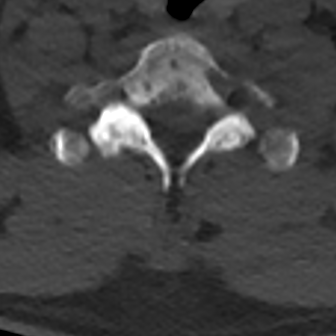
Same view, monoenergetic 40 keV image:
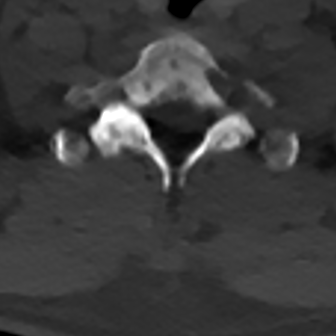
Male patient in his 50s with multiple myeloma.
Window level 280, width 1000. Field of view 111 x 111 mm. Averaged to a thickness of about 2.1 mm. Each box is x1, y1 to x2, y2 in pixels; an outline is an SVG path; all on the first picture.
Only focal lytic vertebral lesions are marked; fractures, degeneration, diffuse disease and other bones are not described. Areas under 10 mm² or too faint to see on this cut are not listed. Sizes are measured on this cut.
Top picture: axial CT slice, enlarged on the vertebra, virtual monoenergetic reconstruction at 80 keV; unenhanced low-dose dual-energy scan.
Region: cervical and thoracic spine.
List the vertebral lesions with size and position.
| Finding | Size | Location |
|---|---|---|
| osteolytic lesion | 8 mm | x1=164 y1=98 x2=188 y2=105 |
| osteolytic lesion | 10 mm | x1=205 y1=68 x2=231 y2=95 |